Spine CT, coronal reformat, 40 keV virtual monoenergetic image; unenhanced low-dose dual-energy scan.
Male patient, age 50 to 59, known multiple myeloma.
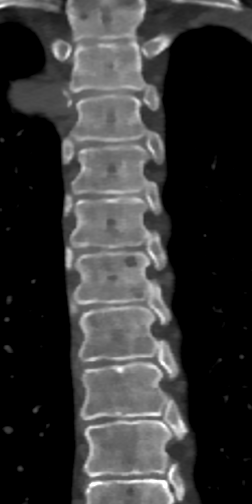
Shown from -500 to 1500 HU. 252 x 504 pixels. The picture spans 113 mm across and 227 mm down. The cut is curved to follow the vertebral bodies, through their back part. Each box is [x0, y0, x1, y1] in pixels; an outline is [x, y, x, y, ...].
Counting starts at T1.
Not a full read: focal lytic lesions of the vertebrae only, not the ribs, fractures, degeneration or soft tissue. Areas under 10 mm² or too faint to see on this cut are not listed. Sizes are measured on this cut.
Levels shown: T1 to T10.
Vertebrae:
T1: [68, 0, 145, 41]
T2: [70, 41, 145, 91]
T3: [72, 95, 145, 140]
T4: [72, 145, 147, 193]
T5: [70, 198, 147, 247]
T6: [74, 252, 151, 303]
T7: [78, 307, 158, 360]
T8: [81, 362, 166, 419]
T9: [85, 420, 171, 476]
T10: [85, 480, 173, 503]
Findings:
Focal lytic lesion, partly shown, in 2 parts, [73, 0, 97, 18] and [118, 0, 136, 5]. Focal lytic lesion, 5 x 3 mm, at [107, 219, 114, 229]. 6 x 4 mm focal lytic lesion, at [124, 257, 136, 266].
Total: three focal lytic lesions.